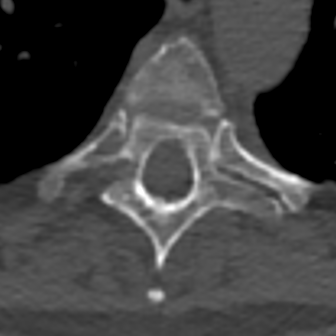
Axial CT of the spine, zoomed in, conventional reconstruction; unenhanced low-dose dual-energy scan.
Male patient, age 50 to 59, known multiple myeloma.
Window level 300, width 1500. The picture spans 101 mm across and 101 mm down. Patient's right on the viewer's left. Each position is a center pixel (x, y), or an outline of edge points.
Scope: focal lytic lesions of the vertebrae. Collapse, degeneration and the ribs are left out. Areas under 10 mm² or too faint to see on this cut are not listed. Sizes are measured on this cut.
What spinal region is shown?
Thoracic spine.
The slice cuts parts of T4 and T5.
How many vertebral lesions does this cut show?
Two focal lytic lesions.
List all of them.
- Focal lytic lesion, 13 x 5 mm, outline (175, 47) (183, 49) (186, 55) (184, 64) (199, 64) (202, 67) (205, 74) (203, 78) (191, 78) (183, 63) (169, 59) (168, 53).
- Focal lytic lesion, 4 x 2 mm, at center (130, 169).